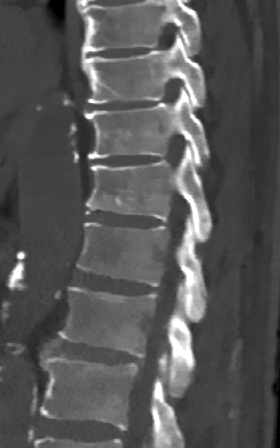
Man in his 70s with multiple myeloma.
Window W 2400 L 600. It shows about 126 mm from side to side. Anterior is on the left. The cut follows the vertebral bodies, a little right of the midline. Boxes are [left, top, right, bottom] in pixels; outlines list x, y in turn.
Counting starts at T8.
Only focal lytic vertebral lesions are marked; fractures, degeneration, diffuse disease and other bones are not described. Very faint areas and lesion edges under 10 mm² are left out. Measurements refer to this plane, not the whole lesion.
Sagittal CT reformat of the spine, virtual monoenergetic reconstruction at 40 keV; low-dose technique without contrast.
Levels shown: T8 to L3.
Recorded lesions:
No lytic lesion is recorded on this cut.